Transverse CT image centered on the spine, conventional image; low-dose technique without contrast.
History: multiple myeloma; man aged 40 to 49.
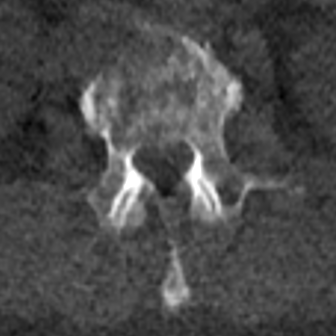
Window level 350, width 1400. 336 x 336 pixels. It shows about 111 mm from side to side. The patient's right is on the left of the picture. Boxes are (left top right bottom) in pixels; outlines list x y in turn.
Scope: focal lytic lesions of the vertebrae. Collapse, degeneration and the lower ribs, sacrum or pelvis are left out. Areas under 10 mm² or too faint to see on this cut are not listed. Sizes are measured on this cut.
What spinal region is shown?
The slice lies in the lumbar spine.
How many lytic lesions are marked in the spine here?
Two lytic lesions.
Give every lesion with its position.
Lytic lesion, 27 by 13 mm, outline (135 41 137 41 137 52 134 61 128 62 125 69 131 73 130 81 135 88 143 91 143 96 137 103 137 111 130 115 126 123 120 116 120 107 123 102 120 92 125 81 116 65 111 66 104 76 103 64 110 54 127 43 131 44).
Lytic lesion, 7 by 5 mm, at (218 185 237 204).